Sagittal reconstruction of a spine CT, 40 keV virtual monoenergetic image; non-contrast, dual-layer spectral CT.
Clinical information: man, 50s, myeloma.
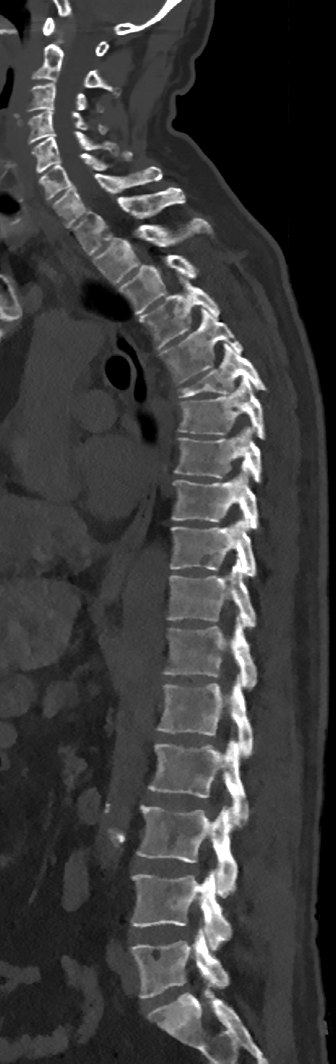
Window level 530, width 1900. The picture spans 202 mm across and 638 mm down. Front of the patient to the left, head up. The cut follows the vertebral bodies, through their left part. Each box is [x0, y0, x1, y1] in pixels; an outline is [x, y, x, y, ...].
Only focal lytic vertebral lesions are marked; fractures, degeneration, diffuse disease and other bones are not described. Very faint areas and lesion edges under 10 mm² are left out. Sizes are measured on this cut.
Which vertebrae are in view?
Levels shown: C1 to L5.
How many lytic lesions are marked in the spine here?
Eleven lytic lesions.
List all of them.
- Lytic lesion, 8 mm, at [49, 54, 57, 66].
- Lytic lesion, 9 mm, at [48, 171, 62, 181].
- Lytic lesion, 7 mm, at [88, 214, 95, 224].
- Lytic lesion, 6 mm, at [102, 228, 109, 235].
- Lytic lesion, 15 mm, at [128, 280, 146, 304].
- Lytic lesion, 7 mm, at [159, 328, 168, 336].
- Lytic lesion, 11 mm, at [164, 301, 174, 318].
- Lytic lesion, 9 mm, at [180, 348, 189, 361].
- Lytic lesion, 7 mm, at [200, 555, 209, 564].
- Lytic lesion, 13 mm, at [167, 829, 178, 849].
- Lytic lesion, 7 mm, at [151, 949, 160, 960].